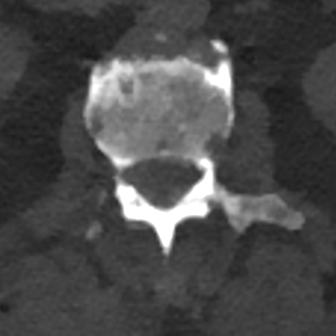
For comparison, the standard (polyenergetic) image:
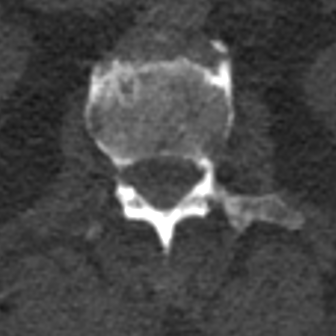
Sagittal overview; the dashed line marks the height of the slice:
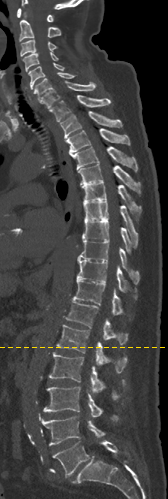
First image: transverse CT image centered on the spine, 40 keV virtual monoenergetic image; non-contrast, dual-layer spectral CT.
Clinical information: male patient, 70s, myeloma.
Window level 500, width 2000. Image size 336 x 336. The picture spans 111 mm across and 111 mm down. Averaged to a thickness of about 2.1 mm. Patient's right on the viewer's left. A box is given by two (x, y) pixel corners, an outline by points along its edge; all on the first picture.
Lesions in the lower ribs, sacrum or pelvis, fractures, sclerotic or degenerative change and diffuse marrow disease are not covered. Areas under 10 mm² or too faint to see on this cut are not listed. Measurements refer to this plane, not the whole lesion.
Level: L1.
L1 lies at (83, 58)-(301, 249).
Spine lesions on this image:
5 by 3 mm focal osteolytic lesion, at (92, 117)-(102, 131). Focal osteolytic lesion, 7 by 4 mm, at (205, 132)-(221, 152).
Total: two focal osteolytic lesions. The largest measures 7 by 4 mm.